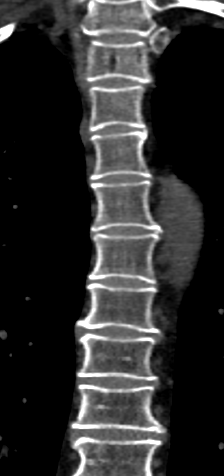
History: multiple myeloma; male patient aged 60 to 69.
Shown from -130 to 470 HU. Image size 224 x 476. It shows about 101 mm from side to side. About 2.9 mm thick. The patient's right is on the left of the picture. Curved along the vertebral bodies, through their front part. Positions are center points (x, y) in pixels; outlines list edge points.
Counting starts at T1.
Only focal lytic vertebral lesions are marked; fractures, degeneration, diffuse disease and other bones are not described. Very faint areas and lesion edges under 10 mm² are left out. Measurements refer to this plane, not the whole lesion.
Coronal CT reformat of the spine, conventional reconstruction; unenhanced low-dose dual-energy scan.
Vertebrae in view: T1 to T10.
Recorded lesions:
8 mm focal osteolytic lesion, at center (134, 7).
7 mm focal osteolytic lesion, at center (142, 25).
7 mm focal osteolytic lesion, at center (110, 63).
Partly shown focal osteolytic lesion, at center (107, 470).